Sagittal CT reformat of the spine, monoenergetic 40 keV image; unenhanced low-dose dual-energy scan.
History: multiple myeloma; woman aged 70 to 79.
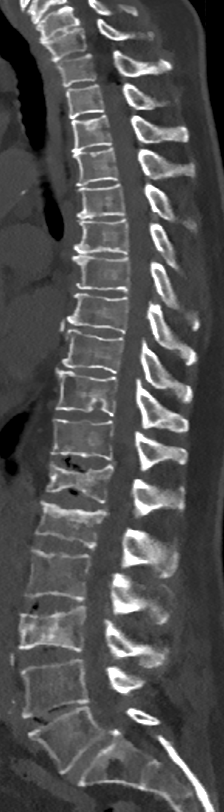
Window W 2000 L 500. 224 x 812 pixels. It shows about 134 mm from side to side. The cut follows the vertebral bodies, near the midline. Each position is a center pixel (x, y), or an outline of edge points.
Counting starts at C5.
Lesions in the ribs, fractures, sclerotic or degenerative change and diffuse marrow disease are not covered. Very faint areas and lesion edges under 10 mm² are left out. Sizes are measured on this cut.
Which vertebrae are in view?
The image shows C5 to L5.
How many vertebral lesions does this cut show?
Ten lytic lesions.
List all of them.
- Lytic lesion, 14 x 9 mm, at center (93, 235).
- Lytic lesion, 8 x 5 mm, at center (77, 358).
- Lytic lesion, 7 x 5 mm, at center (79, 340).
- Lytic lesion, 13 x 7 mm, at center (69, 386).
- Lytic lesion, 5 x 3 mm, at center (111, 385).
- Lytic lesion, 6 x 4 mm, at center (46, 563).
- Lytic lesion, 14 x 8 mm, at center (78, 570).
- Lytic lesion, 21 x 11 mm, outline (71, 666) (75, 666) (78, 669) (77, 682) (80, 684) (81, 697) (69, 698) (67, 700) (63, 693) (72, 690) (73, 687) (76, 685) (73, 681) (73, 677) (69, 676).
- Lytic lesion, 6 x 5 mm, at center (44, 736).
- Lytic lesion, 14 x 7 mm, at center (84, 722).